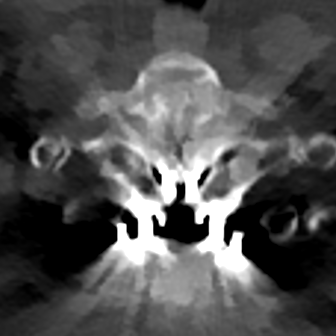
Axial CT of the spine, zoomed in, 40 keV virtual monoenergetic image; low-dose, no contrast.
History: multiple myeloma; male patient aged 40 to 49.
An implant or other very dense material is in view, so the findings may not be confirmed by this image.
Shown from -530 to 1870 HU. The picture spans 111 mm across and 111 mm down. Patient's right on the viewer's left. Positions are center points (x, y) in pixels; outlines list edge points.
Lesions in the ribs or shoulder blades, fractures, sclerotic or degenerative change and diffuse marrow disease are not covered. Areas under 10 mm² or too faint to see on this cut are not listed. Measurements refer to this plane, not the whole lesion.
Cervical and thoracic spine.
Levels in the slice: C6, C7, T1 and T2.
Lesions:
No focal lytic lesion is marked on this image.